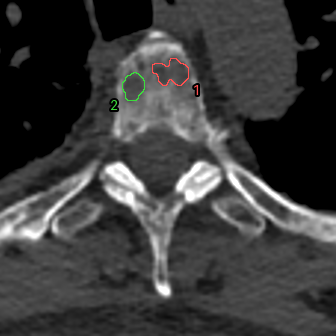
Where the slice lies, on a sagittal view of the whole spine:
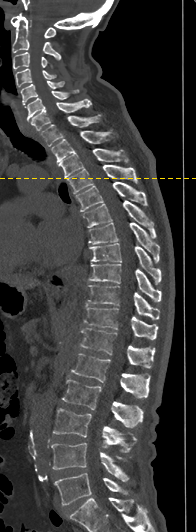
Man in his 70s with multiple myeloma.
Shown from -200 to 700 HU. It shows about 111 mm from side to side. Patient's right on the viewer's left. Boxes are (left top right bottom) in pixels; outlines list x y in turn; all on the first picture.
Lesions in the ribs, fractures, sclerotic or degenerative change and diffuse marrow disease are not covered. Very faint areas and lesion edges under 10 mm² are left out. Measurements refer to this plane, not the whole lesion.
Top picture: transverse CT image centered on the spine, conventional reconstruction; low-dose technique without contrast.
The slice cuts parts of T4 and T5.
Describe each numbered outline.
1. 12 mm focal osteolytic lesion, at (153 59 187 84).
2. 9 mm focal osteolytic lesion, at (123 73 143 99).